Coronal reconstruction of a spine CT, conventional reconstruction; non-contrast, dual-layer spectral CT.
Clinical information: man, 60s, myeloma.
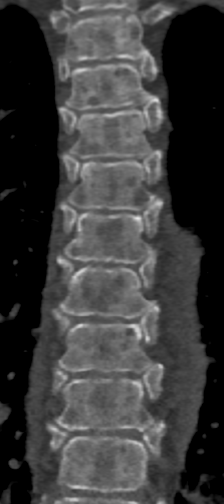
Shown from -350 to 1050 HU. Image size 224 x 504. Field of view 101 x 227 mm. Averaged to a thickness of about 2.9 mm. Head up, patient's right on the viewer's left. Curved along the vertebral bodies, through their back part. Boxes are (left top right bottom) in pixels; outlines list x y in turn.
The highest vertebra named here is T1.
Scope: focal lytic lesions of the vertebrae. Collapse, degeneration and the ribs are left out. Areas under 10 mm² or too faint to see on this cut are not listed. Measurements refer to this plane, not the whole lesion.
Levels shown: T1 to T11.
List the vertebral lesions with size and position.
Osteolytic lesion, partly visible, at (68 0 80 9). 0.8 x 0.5 cm osteolytic lesion, at (96 31 112 41). Osteolytic lesion, 0.6 x 0.3 cm, at (131 27 138 37). 0.5 x 0.3 cm osteolytic lesion, at (89 97 99 104). 0.7 x 0.3 cm osteolytic lesion, at (115 68 129 75). Osteolytic lesion, 1.0 x 0.5 cm, at (77 142 99 153). 1.5 x 0.6 cm osteolytic lesion, at (105 120 118 151). Osteolytic lesion, 0.5 x 0.4 cm, at (76 192 84 202). 0.5 x 0.4 cm osteolytic lesion, at (124 178 134 186). 0.7 x 0.6 cm osteolytic lesion, at (133 189 147 204). Osteolytic lesion, 1.3 x 0.9 cm, at (96 220 123 240). Osteolytic lesion, 1.7 x 0.8 cm, outline (85 280 88 281 88 286 92 288 94 296 101 296 108 303 105 311 99 311 90 307 89 302 83 297 83 282). Osteolytic lesion, 0.6 x 0.4 cm, at (112 276 123 286).
Total: 13 osteolytic lesions.